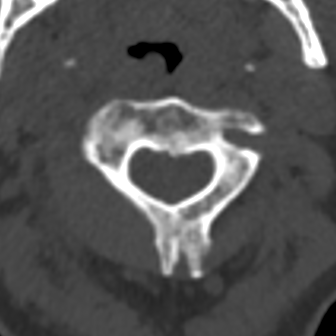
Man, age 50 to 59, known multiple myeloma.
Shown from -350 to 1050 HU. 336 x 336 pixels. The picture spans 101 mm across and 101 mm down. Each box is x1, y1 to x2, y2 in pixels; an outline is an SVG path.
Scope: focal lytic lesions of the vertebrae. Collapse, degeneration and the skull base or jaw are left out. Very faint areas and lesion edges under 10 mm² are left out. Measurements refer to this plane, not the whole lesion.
Axial CT slice, enlarged on the vertebra, conventional image; unenhanced low-dose dual-energy scan.
This is C2.
The vertebra's cross-section is at x1=83 y1=97 x2=263 y2=276.
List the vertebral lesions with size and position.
| Label | Size on this cut | Position |
|---|---|---|
| osteolytic lesion | 15 x 7 mm, mean about 120 HU | seen as 2 separate areas, of which the first was measured, outline M124 106L138 112L151 113L162 109L168 122L164 124L158 118V129L147 130L138 115L122 114Z and x1=177 y1=109 x2=193 y2=127 |